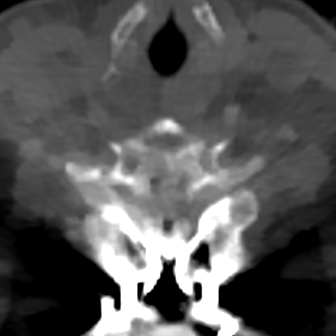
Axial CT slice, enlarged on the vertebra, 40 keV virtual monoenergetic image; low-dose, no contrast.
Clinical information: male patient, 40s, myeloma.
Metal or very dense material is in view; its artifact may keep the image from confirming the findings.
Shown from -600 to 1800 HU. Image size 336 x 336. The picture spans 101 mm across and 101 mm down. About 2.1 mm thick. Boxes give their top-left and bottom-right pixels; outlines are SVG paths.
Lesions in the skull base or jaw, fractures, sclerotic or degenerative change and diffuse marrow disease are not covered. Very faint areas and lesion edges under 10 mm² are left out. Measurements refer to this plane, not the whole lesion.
The slice lies in the cervical spine.
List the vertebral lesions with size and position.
No lytic lesion is recorded on this cut.